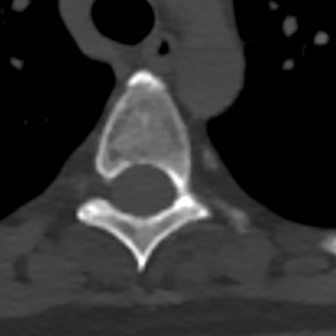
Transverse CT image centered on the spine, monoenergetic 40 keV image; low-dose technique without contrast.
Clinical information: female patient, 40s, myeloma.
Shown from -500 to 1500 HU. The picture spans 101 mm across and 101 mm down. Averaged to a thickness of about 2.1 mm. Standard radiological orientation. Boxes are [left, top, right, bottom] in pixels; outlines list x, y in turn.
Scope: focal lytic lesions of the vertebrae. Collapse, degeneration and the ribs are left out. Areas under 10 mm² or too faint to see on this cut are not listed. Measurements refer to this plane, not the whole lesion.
Region: thoracic spine.
The slice passes through T5.
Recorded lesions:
[{"label": "lytic lesion", "size": "0.7 x 0.3 cm", "location": "[109, 119, 124, 139]"}]